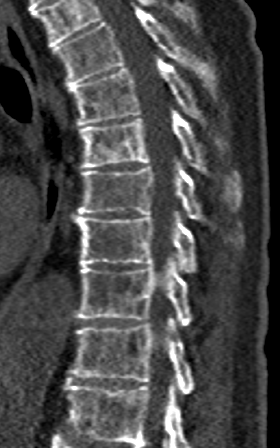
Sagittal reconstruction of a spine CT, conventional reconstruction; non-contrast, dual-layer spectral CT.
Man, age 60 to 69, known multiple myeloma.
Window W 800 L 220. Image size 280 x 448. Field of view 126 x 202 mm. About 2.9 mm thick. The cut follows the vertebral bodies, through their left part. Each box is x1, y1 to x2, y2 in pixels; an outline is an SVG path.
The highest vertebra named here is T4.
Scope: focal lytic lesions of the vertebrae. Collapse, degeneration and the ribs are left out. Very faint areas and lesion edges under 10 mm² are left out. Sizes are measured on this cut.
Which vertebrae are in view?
Levels shown: T4 to L1.
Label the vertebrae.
T4: x1=32 y1=0 x2=196 y2=46
T5: x1=54 y1=4 x2=216 y2=94
T6: x1=68 y1=59 x2=223 y2=148
T7: x1=81 y1=112 x2=240 y2=199
T8: x1=78 y1=161 x2=201 y2=219
T9: x1=76 y1=213 x2=196 y2=272
T10: x1=76 y1=259 x2=191 y2=325
T11: x1=70 y1=319 x2=195 y2=393
T12: x1=64 y1=381 x2=190 y2=447
L1: x1=52 y1=434 x2=69 y2=447
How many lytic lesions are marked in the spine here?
Nine lytic lesions.
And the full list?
- 9 x 4 mm lytic lesion, at x1=59 y1=10 x2=71 y2=25.
- 5 x 2 mm lytic lesion, at x1=79 y1=55 x2=84 y2=65.
- 6 x 4 mm lytic lesion, at x1=85 y1=107 x2=95 y2=117.
- 8 x 2 mm lytic lesion, at x1=105 y1=198 x2=121 y2=203.
- 19 x 14 mm lytic lesion, at x1=91 y1=224 x2=132 y2=257.
- 16 x 9 mm lytic lesion, in 2 parts (size of the first), x1=89 y1=275 x2=108 y2=310 and x1=116 y1=276 x2=130 y2=293.
- 6 x 3 mm lytic lesion, at x1=137 y1=302 x2=143 y2=314.
- 6 x 4 mm lytic lesion, at x1=128 y1=342 x2=136 y2=355.
- 5 x 4 mm lytic lesion, at x1=80 y1=420 x2=90 y2=430.